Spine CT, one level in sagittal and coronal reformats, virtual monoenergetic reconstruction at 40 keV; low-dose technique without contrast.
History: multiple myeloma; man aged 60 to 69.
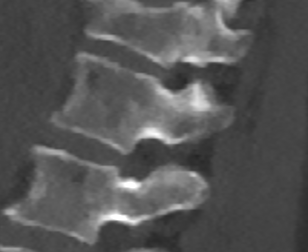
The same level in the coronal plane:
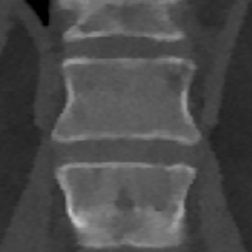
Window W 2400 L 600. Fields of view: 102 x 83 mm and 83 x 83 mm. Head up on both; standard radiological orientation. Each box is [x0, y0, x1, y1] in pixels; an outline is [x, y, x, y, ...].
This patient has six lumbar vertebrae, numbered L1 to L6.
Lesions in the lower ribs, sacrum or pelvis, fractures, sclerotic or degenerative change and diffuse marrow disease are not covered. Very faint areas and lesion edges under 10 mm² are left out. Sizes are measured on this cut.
Region: thoracic and lumbar spine.
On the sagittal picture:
[{"label": "osteolytic lesion", "size": "6 mm", "location": "[86, 70, 98, 88]"},
{"label": "osteolytic lesion", "size": "5 mm", "location": "[72, 170, 85, 183]"}]
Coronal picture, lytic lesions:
[{"label": "osteolytic lesion", "size": "8 mm", "location": "[166, 72, 181, 94]"}]
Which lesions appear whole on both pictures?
Sagittal [86, 70, 98, 88] matches coronal [166, 72, 181, 94]; AP 4 mm, transverse 5 mm, craniocaudal 7 mm.